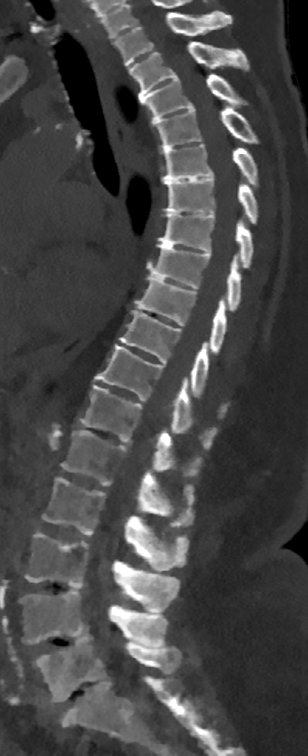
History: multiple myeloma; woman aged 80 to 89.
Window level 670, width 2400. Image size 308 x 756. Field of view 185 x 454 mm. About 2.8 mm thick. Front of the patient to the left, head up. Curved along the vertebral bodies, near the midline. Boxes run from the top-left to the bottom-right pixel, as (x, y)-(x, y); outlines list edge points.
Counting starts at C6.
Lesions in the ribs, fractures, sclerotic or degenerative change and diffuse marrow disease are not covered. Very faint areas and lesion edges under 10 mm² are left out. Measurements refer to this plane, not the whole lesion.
Sagittal CT reformat of the spine, virtual monoenergetic reconstruction at 40 keV; low-dose, no contrast.
Vertebrae in view: C6 to L5.
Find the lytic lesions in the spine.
Focal lytic lesion, 8 by 5 mm, at (233, 117)-(243, 128). 8 by 5 mm focal lytic lesion, at (72, 549)-(82, 560).
In all, two focal lytic lesions on this image.